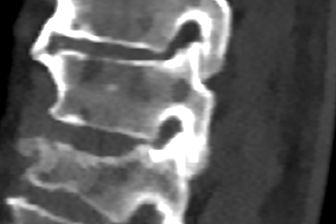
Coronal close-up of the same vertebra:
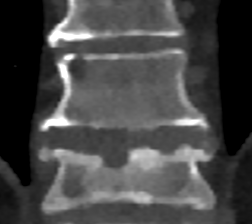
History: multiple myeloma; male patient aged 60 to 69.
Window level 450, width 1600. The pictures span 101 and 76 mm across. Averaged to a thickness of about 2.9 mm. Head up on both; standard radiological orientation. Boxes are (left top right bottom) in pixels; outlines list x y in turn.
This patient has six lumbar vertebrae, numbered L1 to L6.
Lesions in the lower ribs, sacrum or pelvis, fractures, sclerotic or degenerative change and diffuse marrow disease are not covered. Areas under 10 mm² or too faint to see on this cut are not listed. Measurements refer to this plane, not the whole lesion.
Spine CT, one level in sagittal and coronal reformats, 40 keV virtual monoenergetic image; low-dose, no contrast.
Region: thoracic and lumbar spine.
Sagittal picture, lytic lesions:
Focal osteolytic lesion, 9 x 6 mm, at (81 56 101 81).
Focal osteolytic lesion, 12 x 6 mm, at (98 162 136 183).
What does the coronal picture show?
- Focal osteolytic lesion, 7 x 5 mm, at (69 56 85 80).
- Focal osteolytic lesion, 7 x 5 mm, at (61 180 84 198).
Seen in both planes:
The lesion at (81 56 101 81) (sagittal) is the one at (69 56 85 80) (coronal): 6 mm front to back, 5 mm side to side, 8 mm tall.
The lesion at (98 162 136 183) (sagittal) is the one at (61 180 84 198) (coronal): 12 mm front to back, 7 mm side to side, 6 mm tall.